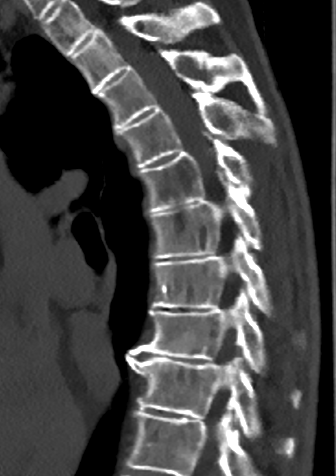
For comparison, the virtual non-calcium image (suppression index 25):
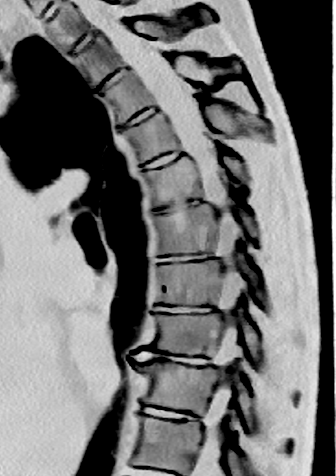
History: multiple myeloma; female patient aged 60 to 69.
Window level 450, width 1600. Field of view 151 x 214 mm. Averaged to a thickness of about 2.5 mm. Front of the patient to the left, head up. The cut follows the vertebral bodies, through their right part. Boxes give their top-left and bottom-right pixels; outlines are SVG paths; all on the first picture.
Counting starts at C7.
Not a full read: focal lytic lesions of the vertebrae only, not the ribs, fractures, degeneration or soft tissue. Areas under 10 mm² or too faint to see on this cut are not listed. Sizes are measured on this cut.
First image: spine CT, sagittal reformat, monoenergetic 40 keV image; unenhanced low-dose dual-energy scan.
Vertebrae in view: C7 to T10.
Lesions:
| Finding | Size | Location |
|---|---|---|
| focal osteolytic lesion | 7 mm | x1=59 y1=36 x2=73 y2=41 |
| focal osteolytic lesion | 16 mm | x1=179 y1=59 x2=211 y2=80 |
| focal osteolytic lesion | 14 mm | x1=176 y1=159 x2=191 y2=189 |
| focal osteolytic lesion | 8 mm | x1=174 y1=213 x2=185 y2=229 |
| focal osteolytic lesion | 11 mm | x1=200 y1=226 x2=206 y2=249 |